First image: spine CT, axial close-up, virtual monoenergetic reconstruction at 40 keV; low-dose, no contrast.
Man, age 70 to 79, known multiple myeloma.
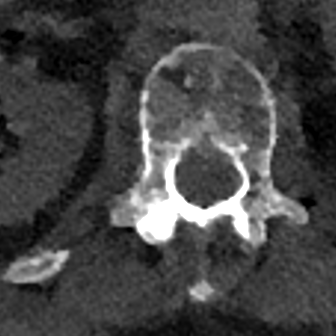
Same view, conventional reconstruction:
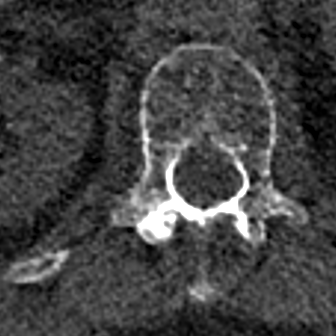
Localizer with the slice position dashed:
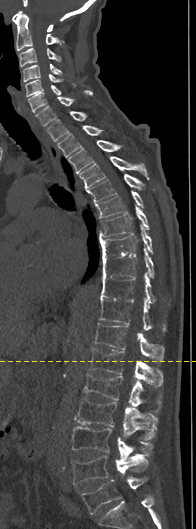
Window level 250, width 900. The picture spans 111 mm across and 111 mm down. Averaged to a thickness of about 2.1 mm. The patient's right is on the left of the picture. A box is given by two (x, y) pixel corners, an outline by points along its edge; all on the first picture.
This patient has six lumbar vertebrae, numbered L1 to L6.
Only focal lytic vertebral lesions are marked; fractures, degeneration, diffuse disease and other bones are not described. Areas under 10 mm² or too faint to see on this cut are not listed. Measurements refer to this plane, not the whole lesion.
The slice cuts parts of T12 and L1.
The vertebra's cross-section is at (110, 43)-(306, 244).
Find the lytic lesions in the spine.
Lytic lesion, 16 mm, outline (180, 64) (186, 68) (183, 85) (186, 88) (195, 89) (194, 101) (190, 100) (188, 93) (182, 92) (179, 87) (159, 75) (162, 67) (173, 70).
Summary: one lytic lesion.